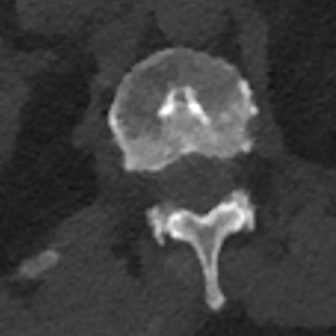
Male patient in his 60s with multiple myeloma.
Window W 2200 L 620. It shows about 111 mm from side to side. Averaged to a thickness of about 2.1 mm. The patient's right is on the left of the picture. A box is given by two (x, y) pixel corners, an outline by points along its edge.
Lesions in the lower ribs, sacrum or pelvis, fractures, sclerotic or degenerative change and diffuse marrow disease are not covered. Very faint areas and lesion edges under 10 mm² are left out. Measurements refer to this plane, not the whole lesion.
Transverse CT image centered on the spine, virtual monoenergetic reconstruction at 40 keV; low-dose, no contrast.
Region: thoracic and lumbar spine.
Levels in the slice: T12 and L1.
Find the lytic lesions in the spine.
No lytic lesion was outlined on this cut.